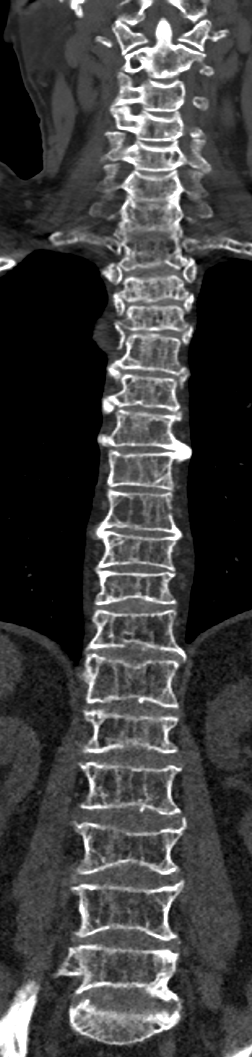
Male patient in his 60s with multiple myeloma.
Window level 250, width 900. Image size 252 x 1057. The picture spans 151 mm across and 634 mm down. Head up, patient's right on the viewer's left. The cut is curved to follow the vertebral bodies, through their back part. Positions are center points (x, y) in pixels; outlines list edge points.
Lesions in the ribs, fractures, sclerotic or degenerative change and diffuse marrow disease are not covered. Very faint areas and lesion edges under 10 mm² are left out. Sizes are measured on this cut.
Spine CT, coronal reformat, standard (polyenergetic) image; non-contrast, dual-layer spectral CT.
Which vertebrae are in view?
The image shows C1 to L5.
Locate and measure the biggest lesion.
Focal lytic lesion, 32 x 17 mm, seen as 2 separate areas, of which the first was measured, outline (157, 835) (161, 835) (163, 843) (162, 849) (165, 851) (163, 860) (160, 862) (147, 861) (143, 855) (139, 858) (136, 858) (131, 854) (122, 857) (121, 854) (117, 855) (114, 852) (115, 844) (122, 848) (126, 844) (124, 840) (125, 837) (134, 837) (138, 840) (137, 849) (139, 852) (141, 854) (146, 853) (149, 849) (143, 846) (143, 837) (146, 837) (150, 843) (155, 843) and center (97, 841); attenuation near -10 HU.
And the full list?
- Focal lytic lesion, 6 x 5 mm, at center (134, 63).
- Focal lytic lesion, 7 x 5 mm, seen as 2 separate areas, of which the first was measured, center (154, 101) and center (164, 97).
- Focal lytic lesion, 8 x 4 mm, at center (150, 130).
- Focal lytic lesion, 8 x 5 mm, at center (172, 155).
- Focal lytic lesion, 5 x 4 mm, at center (141, 185).
- Focal lytic lesion, 12 x 4 mm, at center (139, 216).
- Focal lytic lesion, 5 x 4 mm, at center (155, 214).
- Focal lytic lesion, 4 x 3 mm, at center (150, 244).
- Focal lytic lesion, 9 x 6 mm, at center (170, 246).
- Focal lytic lesion, 12 x 6 mm, seen as 2 separate areas, of which the first was measured, center (153, 319) and center (144, 316).
- Focal lytic lesion, 12 x 6 mm, at center (135, 348); attenuation near 60 HU.
- Focal lytic lesion, 7 x 3 mm, at center (155, 351).
- Focal lytic lesion, 12 x 7 mm, at center (161, 393); attenuation near 50 HU.
- Focal lytic lesion, 6 x 4 mm, at center (128, 420).
- Focal lytic lesion, 16 x 9 mm, at center (153, 431); attenuation near 30 HU.
- Focal lytic lesion, 13 x 9 mm, seen as 2 separate areas, of which the first was measured, center (122, 467) and center (162, 460); attenuation near 60 HU.
- Focal lytic lesion, 22 x 16 mm, seen as 3 separate areas, of which the first was measured, center (129, 510), center (152, 514) and center (167, 508); attenuation near 0 HU.
- Focal lytic lesion, 11 x 6 mm, seen as 2 separate areas, of which the first was measured, center (155, 550) and center (143, 550); attenuation near 10 HU.
- Focal lytic lesion, 13 x 7 mm, seen as 3 separate areas, of which the first was measured, center (155, 587), center (142, 585) and center (127, 590); attenuation near 10 HU.
- Focal lytic lesion, 20 x 14 mm, seen as 3 separate areas, of which the first was measured, center (157, 630), center (118, 629) and center (105, 633); attenuation near -20 HU.
- Focal lytic lesion, 9 x 5 mm, at center (141, 635).
- Focal lytic lesion, 6 x 3 mm, at center (93, 663).
- Focal lytic lesion, 22 x 12 mm, at center (102, 680); attenuation near 30 HU.
- Focal lytic lesion, 9 x 4 mm, at center (121, 673).
- Focal lytic lesion, 12 x 10 mm, at center (153, 672); attenuation near -10 HU.
- Focal lytic lesion, 21 x 11 mm, outline (109, 718) (113, 719) (116, 725) (119, 719) (122, 719) (124, 722) (122, 727) (118, 729) (117, 734) (105, 737) (106, 744) (104, 746) (101, 746) (98, 740) (99, 728) (101, 724) (106, 719); attenuation near -20 HU.
- Focal lytic lesion, 9 x 8 mm, at center (155, 732); attenuation near 30 HU.
- Focal lytic lesion, 5 x 3 mm, at center (91, 770).
- Focal lytic lesion, 15 x 12 mm, seen as 2 separate areas, of which the first was measured, center (106, 783) and center (97, 800); attenuation near -30 HU.
- Focal lytic lesion, 18 x 10 mm, seen as 3 separate areas, of which the first was measured, center (157, 790), center (131, 782) and center (129, 796); attenuation near 10 HU.
- Focal lytic lesion, 32 x 17 mm, seen as 2 separate areas, of which the first was measured, outline (157, 835) (161, 835) (163, 843) (162, 849) (165, 851) (163, 860) (160, 862) (147, 861) (143, 855) (139, 858) (136, 858) (131, 854) (122, 857) (121, 854) (117, 855) (114, 852) (115, 844) (122, 848) (126, 844) (124, 840) (125, 837) (134, 837) (138, 840) (137, 849) (139, 852) (141, 854) (146, 853) (149, 849) (143, 846) (143, 837) (146, 837) (150, 843) (155, 843) and center (97, 841); attenuation near -10 HU.
- Focal lytic lesion, 24 x 17 mm, seen as 4 separate areas, of which the first was measured, center (147, 911), outline (86, 891) (99, 892) (99, 913) (102, 911) (102, 906) (104, 903) (109, 904) (111, 912) (108, 914) (108, 919) (105, 924) (102, 924) (100, 919) (90, 912) (92, 908) (88, 903), center (121, 907) and center (93, 924); attenuation near 0 HU.
- Focal lytic lesion, 20 x 13 mm, at center (116, 967); attenuation near 0 HU.
- Focal lytic lesion, 16 x 9 mm, at center (152, 967); attenuation near 20 HU.